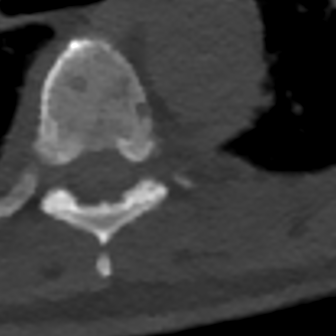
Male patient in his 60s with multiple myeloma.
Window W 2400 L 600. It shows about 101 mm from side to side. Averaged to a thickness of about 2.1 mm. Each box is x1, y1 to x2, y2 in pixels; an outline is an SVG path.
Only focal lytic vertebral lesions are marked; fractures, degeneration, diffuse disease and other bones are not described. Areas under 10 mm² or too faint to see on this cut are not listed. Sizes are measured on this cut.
Transverse CT image centered on the spine, virtual monoenergetic reconstruction at 40 keV; non-contrast, dual-layer spectral CT.
The slice lies in the thoracic spine.
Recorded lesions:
- 6 mm osteolytic lesion, at x1=71 y1=77 x2=86 y2=92.
- 8 mm osteolytic lesion, at x1=113 y1=77 x2=128 y2=98.
- 5 mm osteolytic lesion, at x1=136 y1=103 x2=151 y2=118.